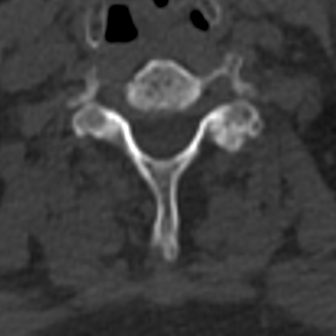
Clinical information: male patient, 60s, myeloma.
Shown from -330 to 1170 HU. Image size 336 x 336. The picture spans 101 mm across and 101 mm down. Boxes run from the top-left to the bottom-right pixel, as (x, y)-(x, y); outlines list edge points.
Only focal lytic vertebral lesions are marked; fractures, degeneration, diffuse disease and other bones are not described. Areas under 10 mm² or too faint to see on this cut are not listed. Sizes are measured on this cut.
Axial CT slice, enlarged on the vertebra, standard (polyenergetic) image; low-dose technique without contrast.
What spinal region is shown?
The slice lies in the cervical spine.
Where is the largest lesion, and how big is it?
No lytic lesion was outlined on this cut.